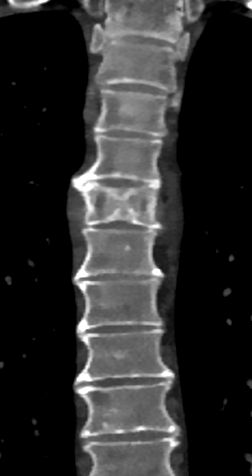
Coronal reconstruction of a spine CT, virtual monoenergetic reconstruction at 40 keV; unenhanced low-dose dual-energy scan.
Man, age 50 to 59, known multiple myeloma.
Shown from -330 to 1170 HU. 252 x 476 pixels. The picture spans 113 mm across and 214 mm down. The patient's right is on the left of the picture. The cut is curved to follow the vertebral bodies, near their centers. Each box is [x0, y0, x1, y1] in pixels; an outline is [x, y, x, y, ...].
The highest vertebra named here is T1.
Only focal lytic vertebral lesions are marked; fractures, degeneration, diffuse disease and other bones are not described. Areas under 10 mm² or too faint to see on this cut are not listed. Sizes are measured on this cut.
Levels shown: T1 to T10.
Recorded lesions:
Focal lytic lesion, 12 x 5 mm, at [94, 191, 105, 217]. Focal lytic lesion, 10 x 6 mm, at [90, 391, 110, 404].
In all, two focal lytic lesions on this image. Largest: 12 x 5 mm.